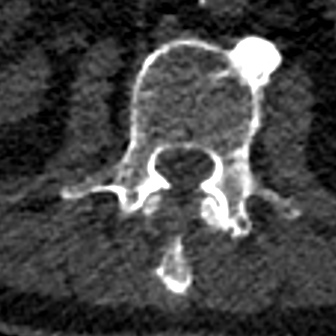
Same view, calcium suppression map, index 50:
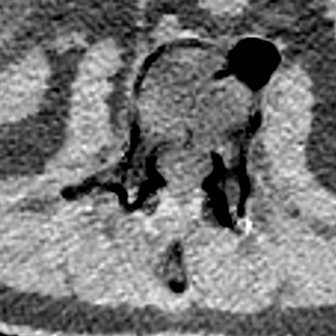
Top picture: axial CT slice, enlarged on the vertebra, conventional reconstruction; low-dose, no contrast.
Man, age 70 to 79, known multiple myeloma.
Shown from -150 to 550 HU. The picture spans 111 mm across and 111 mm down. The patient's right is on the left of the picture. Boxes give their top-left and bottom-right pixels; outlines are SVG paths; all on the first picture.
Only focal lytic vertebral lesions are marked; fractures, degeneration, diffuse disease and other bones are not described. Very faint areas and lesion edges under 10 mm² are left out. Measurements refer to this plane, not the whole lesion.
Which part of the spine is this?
The slice lies in the lumbar spine.
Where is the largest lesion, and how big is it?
Focal osteolytic lesion, 17 mm, at x1=175 y1=47 x2=224 y2=71; attenuation near 30 HU.